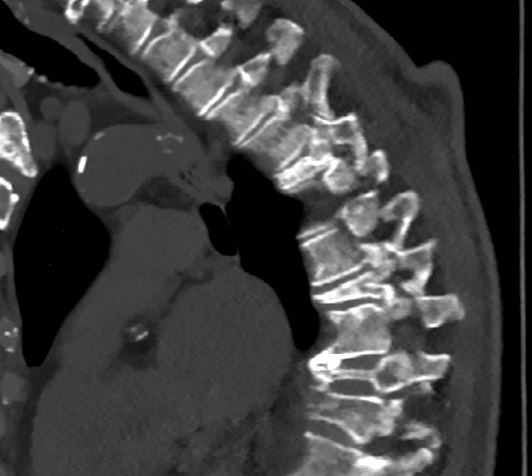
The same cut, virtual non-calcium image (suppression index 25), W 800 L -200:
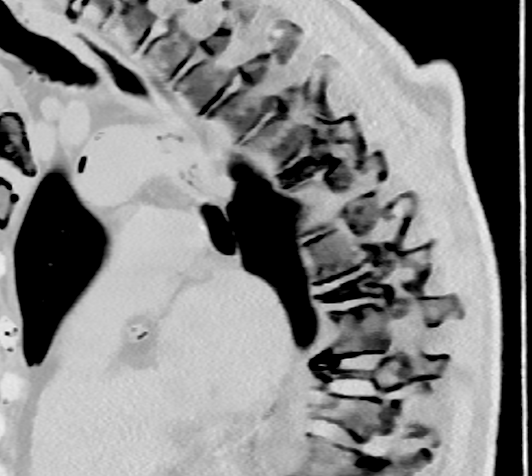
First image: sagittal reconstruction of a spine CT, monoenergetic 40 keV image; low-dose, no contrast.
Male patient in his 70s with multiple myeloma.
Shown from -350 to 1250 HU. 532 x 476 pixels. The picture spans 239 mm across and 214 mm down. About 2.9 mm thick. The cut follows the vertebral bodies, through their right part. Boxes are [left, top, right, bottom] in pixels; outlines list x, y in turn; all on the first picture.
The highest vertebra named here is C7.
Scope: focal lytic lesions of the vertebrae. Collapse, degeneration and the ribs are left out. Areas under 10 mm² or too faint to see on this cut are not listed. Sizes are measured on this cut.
Vertebrae in view: C7 to L1.
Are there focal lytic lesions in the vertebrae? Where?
[{"label": "lytic lesion", "size": "0.6 x 0.5 cm", "location": "[235, 104, 245, 114]"},
{"label": "lytic lesion", "size": "0.8 x 0.4 cm", "location": "[270, 131, 285, 141]"},
{"label": "lytic lesion", "size": "1.1 x 0.8 cm", "location": "[378, 364, 397, 385]"}]